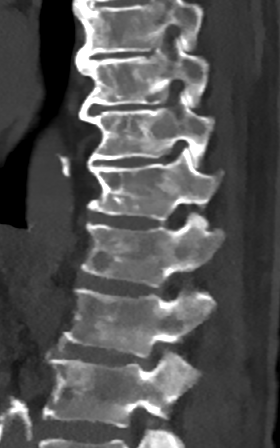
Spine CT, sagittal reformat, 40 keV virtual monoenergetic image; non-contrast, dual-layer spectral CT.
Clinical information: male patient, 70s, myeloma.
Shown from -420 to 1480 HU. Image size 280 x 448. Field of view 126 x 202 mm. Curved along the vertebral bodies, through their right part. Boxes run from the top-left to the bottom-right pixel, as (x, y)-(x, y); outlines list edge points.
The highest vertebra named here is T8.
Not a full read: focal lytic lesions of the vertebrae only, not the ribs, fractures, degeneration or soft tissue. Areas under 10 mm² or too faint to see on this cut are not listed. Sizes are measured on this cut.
The image shows T8 to L3.
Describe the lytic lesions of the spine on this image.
7 mm lytic lesion, at (61, 387)-(72, 401).